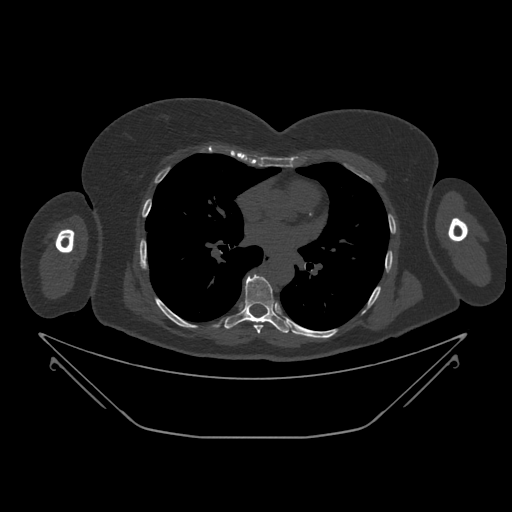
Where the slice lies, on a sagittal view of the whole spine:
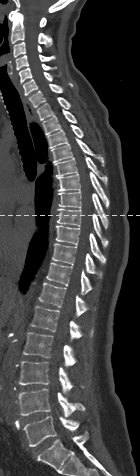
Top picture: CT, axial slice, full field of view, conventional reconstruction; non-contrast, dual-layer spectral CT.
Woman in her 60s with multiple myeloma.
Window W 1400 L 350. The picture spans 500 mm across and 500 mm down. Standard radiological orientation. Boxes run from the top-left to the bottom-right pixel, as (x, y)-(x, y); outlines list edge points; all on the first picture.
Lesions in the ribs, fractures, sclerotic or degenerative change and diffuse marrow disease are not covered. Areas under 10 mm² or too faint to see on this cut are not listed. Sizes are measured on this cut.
Levels in the slice: T7 and T8.
Vertebra: (224, 275)-(288, 332).
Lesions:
No lytic lesion is recorded on this cut.